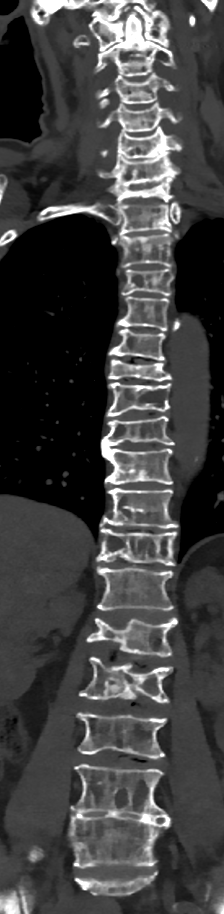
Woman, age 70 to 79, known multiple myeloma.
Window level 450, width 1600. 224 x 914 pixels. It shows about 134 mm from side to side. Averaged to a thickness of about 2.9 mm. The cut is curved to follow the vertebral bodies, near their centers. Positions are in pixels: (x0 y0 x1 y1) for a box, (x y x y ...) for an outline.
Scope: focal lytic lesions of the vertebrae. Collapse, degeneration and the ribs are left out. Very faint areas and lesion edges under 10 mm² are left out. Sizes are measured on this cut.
Coronal CT reformat of the spine, virtual monoenergetic reconstruction at 40 keV; low-dose, no contrast.
Vertebrae in view: C1 to L5.
Vertebrae:
C1: (73 10 168 51); C2: (95 7 174 76); C3: (98 73 174 103); C4: (101 100 176 131); C5: (118 127 181 158); C6: (99 150 179 184); C7: (109 174 175 201); T1: (118 202 171 234); T2: (121 234 171 265); T3: (123 269 172 295); T4: (119 297 168 329); T5: (112 330 164 359); T6: (110 360 169 380); T7: (108 383 169 414); T8: (102 418 172 449); T9: (103 449 171 483); T10: (103 489 175 526); T11: (97 530 176 564); T12: (98 569 172 609); L1: (87 619 177 655); L2: (79 658 171 702); L3: (78 713 165 757); L4: (71 766 166 818); L5: (69 815 169 866)
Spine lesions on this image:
[{"label": "focal lytic lesion", "size": "4 mm", "location": "(152 30 158 36)"},
{"label": "focal lytic lesion", "size": "15 mm", "location": "(120 51 143 62)"},
{"label": "focal lytic lesion", "size": "13 mm", "location": "(130 141 149 154)"},
{"label": "focal lytic lesion", "size": "10 mm", "location": "seen as 2 separate areas, of which the first was measured, (123 165 134 180) and (137 171 145 177)"},
{"label": "focal lytic lesion", "size": "9 mm", "location": "seen as 3 separate areas, of which the first was measured, (130 247 141 259), (151 246 158 258) and (162 251 166 260)"},
{"label": "focal lytic lesion", "size": "9 mm", "location": "(132 274 144 286)"},
{"label": "focal lytic lesion", "size": "9 mm", "location": "seen as 3 separate areas, of which the first was measured, (138 303 145 316), (156 305 161 312) and (156 316 161 321)"},
{"label": "focal lytic lesion", "size": "8 mm", "location": "(126 336 137 349)"},
{"label": "focal lytic lesion", "size": "20 mm", "location": "seen as 2 separate areas, of which the first was measured, (136 389 166 406) and (123 389 133 400)"},
{"label": "focal lytic lesion", "size": "10 mm", "location": "(113 425 125 438)"},
{"label": "focal lytic lesion", "size": "14 mm", "location": "(140 422 161 437)"},
{"label": "focal lytic lesion", "size": "15 mm", "location": "(118 494 132 517)"},
{"label": "focal lytic lesion", "size": "18 mm", "location": "seen as 3 separate areas, of which the first was measured, (130 537 155 557), (107 535 124 551) and (160 538 167 556)"},
{"label": "focal lytic lesion", "size": "6 mm", "location": "(105 630 114 637)"},
{"label": "focal lytic lesion", "size": "14 mm", "location": "(146 628 161 650)"},
{"label": "focal lytic lesion", "size": "18 mm", "location": "(90 665 106 694)"},
{"label": "focal lytic lesion", "size": "12 mm", "location": "seen as 2 separate areas, of which the first was measured, (141 677 158 693) and (126 675 132 682)"},
{"label": "focal lytic lesion", "size": "13 mm", "location": "seen as 3 separate areas, of which the first was measured, (133 724 151 742), (89 718 105 738) and (115 736 122 747)"},
{"label": "focal lytic lesion", "size": "19 mm", "location": "seen as 4 separate areas, of which the first was measured, (133 780 148 811), (114 776 127 807), (89 777 102 804) and (85 792 90 807)"},
{"label": "focal lytic lesion", "size": "10 mm", "location": "(88 843 97 858)"},
{"label": "focal lytic lesion", "size": "8 mm", "location": "(95 822 104 835)"}]